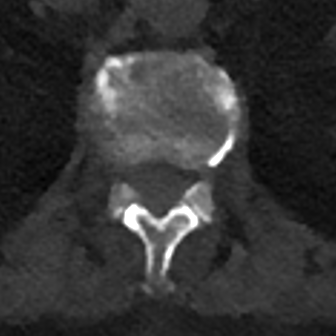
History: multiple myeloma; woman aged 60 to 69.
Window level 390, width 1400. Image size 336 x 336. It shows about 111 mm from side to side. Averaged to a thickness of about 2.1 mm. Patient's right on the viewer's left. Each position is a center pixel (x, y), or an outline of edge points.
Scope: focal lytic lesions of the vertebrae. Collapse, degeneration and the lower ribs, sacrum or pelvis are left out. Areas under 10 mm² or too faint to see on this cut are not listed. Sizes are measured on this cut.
Axial CT of the spine, zoomed in, virtual monoenergetic reconstruction at 40 keV; low-dose, no contrast.
The slice lies in the thoracic and lumbar spine.
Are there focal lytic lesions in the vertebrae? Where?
No focal lytic lesion is marked on this image.